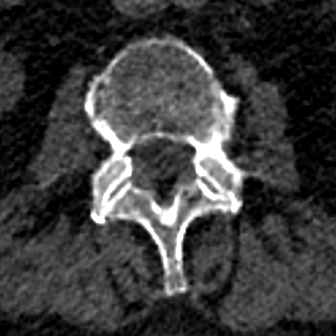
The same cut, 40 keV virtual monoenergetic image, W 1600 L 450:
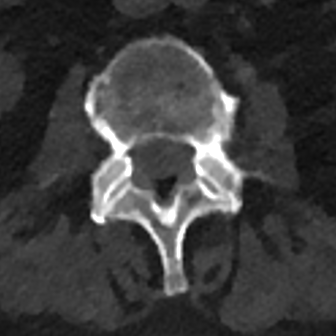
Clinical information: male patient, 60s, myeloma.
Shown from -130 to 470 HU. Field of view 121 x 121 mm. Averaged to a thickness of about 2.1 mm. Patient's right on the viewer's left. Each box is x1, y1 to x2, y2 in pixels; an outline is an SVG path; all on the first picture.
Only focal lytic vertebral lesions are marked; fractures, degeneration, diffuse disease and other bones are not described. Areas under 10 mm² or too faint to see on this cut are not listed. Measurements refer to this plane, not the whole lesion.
First image: axial CT of the spine, zoomed in, conventional reconstruction; low-dose, no contrast.
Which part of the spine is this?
Region: lumbar spine.
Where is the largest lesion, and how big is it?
No focal lytic lesion is marked on this image.